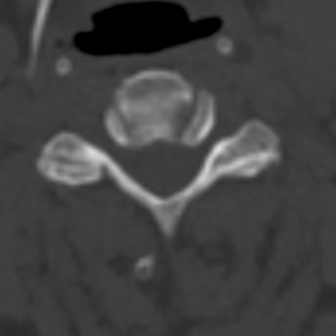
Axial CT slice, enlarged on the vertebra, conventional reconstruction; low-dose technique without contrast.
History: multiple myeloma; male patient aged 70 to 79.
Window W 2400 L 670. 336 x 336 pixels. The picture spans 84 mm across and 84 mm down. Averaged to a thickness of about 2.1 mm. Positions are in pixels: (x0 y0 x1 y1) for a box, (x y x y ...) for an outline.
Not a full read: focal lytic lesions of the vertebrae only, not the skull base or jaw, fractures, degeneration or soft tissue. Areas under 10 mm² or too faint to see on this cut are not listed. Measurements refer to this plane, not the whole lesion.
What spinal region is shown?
The slice lies in the cervical spine.
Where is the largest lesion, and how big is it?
No lytic lesion is recorded on this cut.